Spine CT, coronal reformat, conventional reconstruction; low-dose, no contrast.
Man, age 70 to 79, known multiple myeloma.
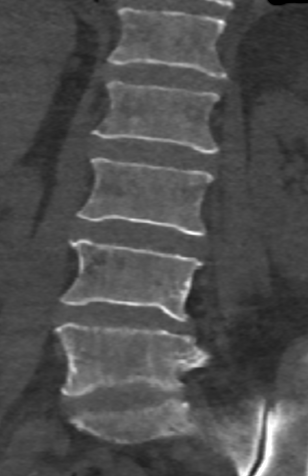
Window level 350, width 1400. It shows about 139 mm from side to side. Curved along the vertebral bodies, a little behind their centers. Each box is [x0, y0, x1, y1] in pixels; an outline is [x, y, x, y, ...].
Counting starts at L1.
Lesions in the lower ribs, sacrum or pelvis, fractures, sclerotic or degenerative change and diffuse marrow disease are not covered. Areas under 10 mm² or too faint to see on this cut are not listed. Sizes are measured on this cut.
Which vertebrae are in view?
Vertebrae in view: L1 to L5.
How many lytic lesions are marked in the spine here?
Three osteolytic lesions.
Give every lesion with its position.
Osteolytic lesion, 13 mm, at [187, 32, 206, 54].
Osteolytic lesion, 13 mm, at [96, 179, 125, 196].
Osteolytic lesion, 13 mm, at [85, 252, 106, 277].